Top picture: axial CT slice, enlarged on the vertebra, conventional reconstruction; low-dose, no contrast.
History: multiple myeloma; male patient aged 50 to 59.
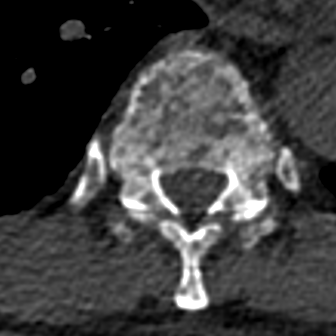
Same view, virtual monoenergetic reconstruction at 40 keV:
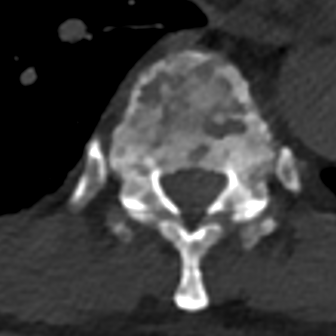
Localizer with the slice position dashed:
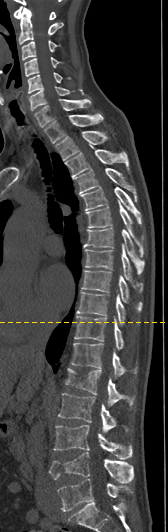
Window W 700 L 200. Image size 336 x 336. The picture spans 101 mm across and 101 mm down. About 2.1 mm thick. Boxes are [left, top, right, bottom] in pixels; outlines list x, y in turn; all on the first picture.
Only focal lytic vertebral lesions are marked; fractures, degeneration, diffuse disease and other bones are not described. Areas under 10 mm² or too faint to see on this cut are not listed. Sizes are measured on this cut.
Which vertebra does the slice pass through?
The slice cuts parts of T10 and T11.
T11 lies at [110, 51, 272, 243].
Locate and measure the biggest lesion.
15 x 7 mm focal lytic lesion, outline [201, 109, 209, 121, 222, 124, 231, 119, 241, 122, 244, 131, 224, 136, 204, 133, 199, 125].
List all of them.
8 x 5 mm focal lytic lesion, in 2 parts (size of the first), outline [155, 78, 158, 80, 158, 100, 148, 104, 142, 102, 142, 87] and [159, 108, 175, 125].
8 x 4 mm focal lytic lesion, at [187, 143, 209, 160].
15 x 7 mm focal lytic lesion, outline [201, 109, 209, 121, 222, 124, 231, 119, 241, 122, 244, 131, 224, 136, 204, 133, 199, 125].